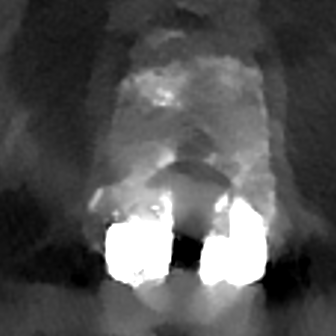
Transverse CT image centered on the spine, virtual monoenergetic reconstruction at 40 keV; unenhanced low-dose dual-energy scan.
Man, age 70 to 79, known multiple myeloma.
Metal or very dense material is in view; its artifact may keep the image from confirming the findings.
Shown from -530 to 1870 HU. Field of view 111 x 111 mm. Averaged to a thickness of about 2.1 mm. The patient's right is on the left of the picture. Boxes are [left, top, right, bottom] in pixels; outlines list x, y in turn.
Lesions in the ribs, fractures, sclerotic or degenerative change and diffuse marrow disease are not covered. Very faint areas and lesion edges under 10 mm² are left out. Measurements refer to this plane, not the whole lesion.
Region: thoracic spine.
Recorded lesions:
No lytic lesion was outlined on this cut.